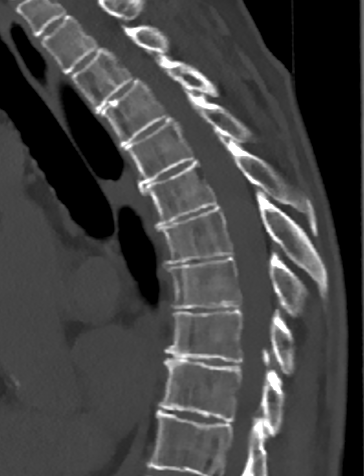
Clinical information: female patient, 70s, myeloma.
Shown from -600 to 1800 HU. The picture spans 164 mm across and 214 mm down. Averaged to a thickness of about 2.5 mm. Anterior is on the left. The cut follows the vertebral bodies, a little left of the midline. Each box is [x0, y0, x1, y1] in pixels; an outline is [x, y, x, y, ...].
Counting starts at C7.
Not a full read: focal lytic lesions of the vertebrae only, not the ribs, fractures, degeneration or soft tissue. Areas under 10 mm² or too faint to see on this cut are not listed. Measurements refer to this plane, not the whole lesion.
Sagittal reconstruction of a spine CT, monoenergetic 40 keV image; low-dose, no contrast.
Levels shown: C7 to T10.
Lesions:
- 14 by 6 mm osteolytic lesion, at [80, 72, 102, 100].
- 10 by 5 mm osteolytic lesion, at [100, 58, 115, 75].
- 13 by 4 mm osteolytic lesion, at [114, 109, 129, 134].
- 8 by 3 mm osteolytic lesion, at [184, 75, 199, 84].
- 7 by 4 mm osteolytic lesion, at [145, 160, 153, 174].
- 7 by 4 mm osteolytic lesion, at [193, 227, 202, 242].
- 13 by 4 mm osteolytic lesion, at [212, 214, 223, 241].
- 10 by 2 mm osteolytic lesion, at [189, 326, 194, 348].
- 7 by 3 mm osteolytic lesion, at [204, 456, 212, 470].
- 5 by 3 mm osteolytic lesion, at [211, 436, 218, 446].